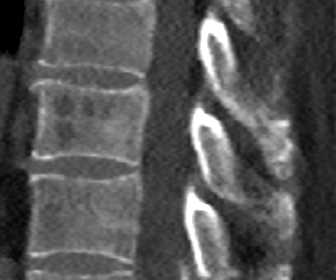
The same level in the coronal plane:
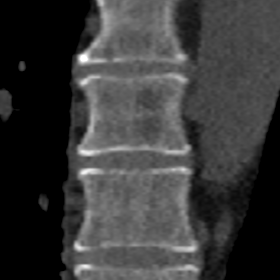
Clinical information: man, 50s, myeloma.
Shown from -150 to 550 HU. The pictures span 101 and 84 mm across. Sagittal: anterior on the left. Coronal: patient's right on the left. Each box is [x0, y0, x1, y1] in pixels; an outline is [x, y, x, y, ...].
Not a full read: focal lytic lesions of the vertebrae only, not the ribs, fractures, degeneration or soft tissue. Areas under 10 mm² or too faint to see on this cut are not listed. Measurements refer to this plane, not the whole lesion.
Sagittal and coronal CT close-ups of one vertebra, 80 keV virtual monoenergetic image; non-contrast, dual-layer spectral CT.
Region: thoracic spine.
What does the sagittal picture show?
Osteolytic lesion, 0.7 x 0.6 cm, at [55, 94, 73, 116].
Osteolytic lesion, 0.8 x 0.5 cm, at [56, 121, 73, 147].
Osteolytic lesion, 0.6 x 0.3 cm, at [82, 97, 93, 115].
Osteolytic lesion, 0.8 x 0.7 cm, at [38, 204, 63, 227].
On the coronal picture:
Osteolytic lesion, 0.8 x 0.6 cm, at [136, 88, 160, 111].
Osteolytic lesion, 0.8 x 0.7 cm, at [136, 115, 161, 139].
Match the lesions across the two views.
The lesion at [55, 94, 73, 116] (sagittal) is the one at [136, 88, 160, 111] (coronal): 6 mm front to back, 7 mm side to side, 7 mm tall.
Sagittal [56, 121, 73, 147] matches coronal [136, 115, 161, 139]; AP 5 mm, transverse 8 mm, craniocaudal 8 mm.